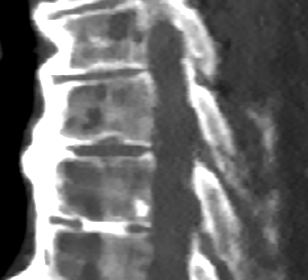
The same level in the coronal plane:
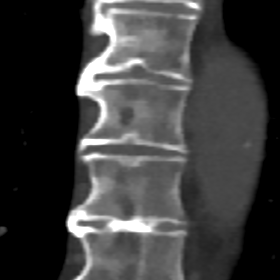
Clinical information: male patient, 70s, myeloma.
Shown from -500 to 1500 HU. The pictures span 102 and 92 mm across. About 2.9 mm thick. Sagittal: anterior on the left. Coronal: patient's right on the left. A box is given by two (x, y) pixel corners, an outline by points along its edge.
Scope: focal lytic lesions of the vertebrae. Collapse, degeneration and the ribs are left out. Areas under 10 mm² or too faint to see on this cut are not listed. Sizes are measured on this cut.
Spine CT, one level in sagittal and coronal reformats, virtual monoenergetic reconstruction at 40 keV; low-dose, no contrast.
Thoracic spine.
Centered on T6. Neighbors in view: T4, T5, T7 and T8.
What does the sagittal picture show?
Lytic lesion, 16 x 11 mm, outline (128, 11) (134, 11) (131, 23) (136, 30) (140, 31) (141, 41) (134, 41) (133, 34) (128, 31) (126, 36) (118, 42) (114, 53) (110, 53) (109, 48) (113, 39) (107, 33) (109, 17). 8 x 6 mm lytic lesion, at (83, 108)-(102, 128). 12 x 7 mm lytic lesion, outline (71, 195) (95, 196) (99, 201) (99, 216) (92, 217) (81, 205) (70, 203) (68, 198). Lytic lesion, partly visible, outline (63, 233) (72, 234) (78, 238) (95, 233) (99, 237) (99, 255) (94, 259) (99, 279) (80, 279) (87, 256) (74, 248) (68, 252) (61, 251) (59, 238).
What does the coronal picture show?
7 x 5 mm lytic lesion, at (160, 52)-(180, 67). Lytic lesion, 6 x 5 mm, at (119, 107)-(133, 124). Lytic lesion, 6 x 4 mm, at (166, 92)-(180, 107). 7 x 4 mm lytic lesion, at (119, 195)-(135, 216). 10 x 8 mm lytic lesion, seen as 2 separate areas, of which the first was measured, outline (120, 232) (131, 232) (138, 236) (136, 256) (128, 258) (115, 248) (116, 237) and (119, 263)-(135, 279).
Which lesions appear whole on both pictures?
The lesion at (83, 108)-(102, 128) (sagittal) is the one at (119, 107)-(133, 124) (coronal): 6 mm front to back, 5 mm side to side, 7 mm tall.
Sagittal (68, 195)-(99, 217) matches coronal (119, 195)-(135, 216); AP 10 mm, transverse 5 mm, craniocaudal 7 mm.